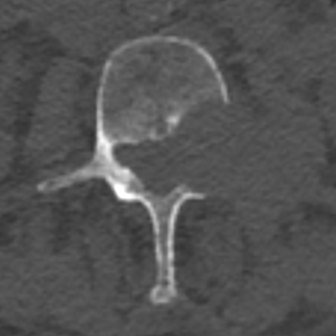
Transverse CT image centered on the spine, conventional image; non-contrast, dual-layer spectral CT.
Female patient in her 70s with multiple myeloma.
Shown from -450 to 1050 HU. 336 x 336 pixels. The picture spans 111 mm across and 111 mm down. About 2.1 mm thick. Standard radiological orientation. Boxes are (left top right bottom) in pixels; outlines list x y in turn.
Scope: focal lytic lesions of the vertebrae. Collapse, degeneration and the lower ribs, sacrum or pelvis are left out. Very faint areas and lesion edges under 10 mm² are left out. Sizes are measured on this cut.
The slice lies in the lumbar spine.
This is L3.
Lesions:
Osteolytic lesion, 13 x 10 mm, at (130 45 161 83).
In all, one osteolytic lesion on this image.